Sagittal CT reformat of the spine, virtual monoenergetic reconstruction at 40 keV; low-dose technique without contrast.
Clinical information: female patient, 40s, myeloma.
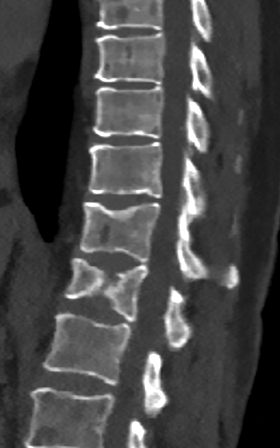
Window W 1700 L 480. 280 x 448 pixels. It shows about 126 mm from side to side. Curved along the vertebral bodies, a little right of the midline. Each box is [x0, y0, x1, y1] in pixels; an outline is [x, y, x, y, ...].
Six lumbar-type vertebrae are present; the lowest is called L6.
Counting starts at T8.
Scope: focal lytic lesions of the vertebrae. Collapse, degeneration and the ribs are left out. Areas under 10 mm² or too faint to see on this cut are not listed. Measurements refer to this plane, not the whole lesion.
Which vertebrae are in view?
Vertebrae in view: T8 to L3.
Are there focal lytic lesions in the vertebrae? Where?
8 x 5 mm focal lytic lesion, at [117, 6, 127, 22].
5 x 2 mm focal lytic lesion, at [150, 3, 155, 14].
9 x 4 mm focal lytic lesion, at [100, 224, 110, 242].